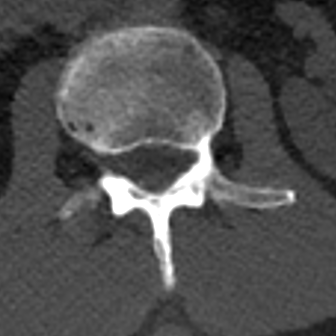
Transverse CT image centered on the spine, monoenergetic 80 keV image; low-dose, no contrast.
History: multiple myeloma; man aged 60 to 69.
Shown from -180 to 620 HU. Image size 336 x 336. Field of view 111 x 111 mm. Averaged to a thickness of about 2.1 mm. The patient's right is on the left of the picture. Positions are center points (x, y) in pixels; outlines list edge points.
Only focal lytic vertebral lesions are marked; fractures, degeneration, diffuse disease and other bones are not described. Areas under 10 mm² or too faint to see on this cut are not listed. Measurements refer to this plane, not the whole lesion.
Lumbar spine.
Spine lesions on this image:
No focal lytic lesion is marked on this image.